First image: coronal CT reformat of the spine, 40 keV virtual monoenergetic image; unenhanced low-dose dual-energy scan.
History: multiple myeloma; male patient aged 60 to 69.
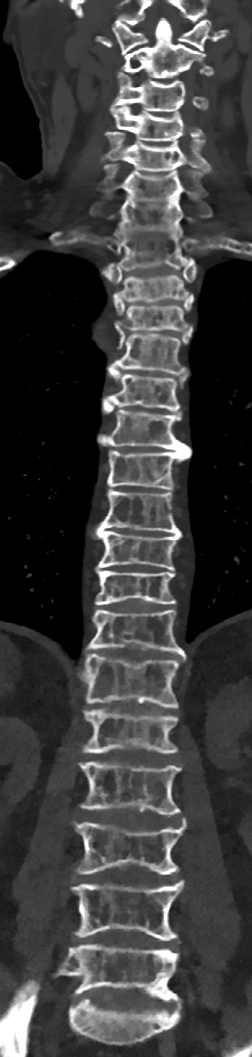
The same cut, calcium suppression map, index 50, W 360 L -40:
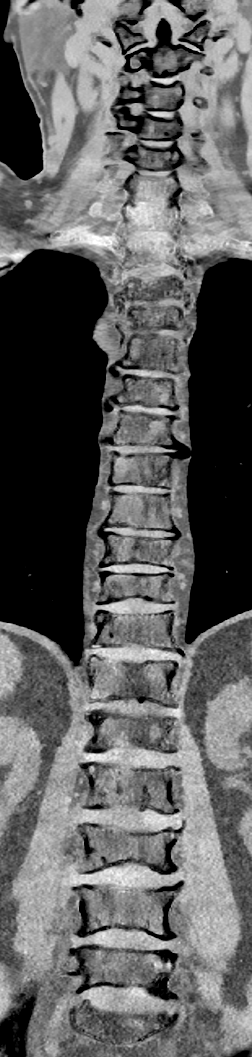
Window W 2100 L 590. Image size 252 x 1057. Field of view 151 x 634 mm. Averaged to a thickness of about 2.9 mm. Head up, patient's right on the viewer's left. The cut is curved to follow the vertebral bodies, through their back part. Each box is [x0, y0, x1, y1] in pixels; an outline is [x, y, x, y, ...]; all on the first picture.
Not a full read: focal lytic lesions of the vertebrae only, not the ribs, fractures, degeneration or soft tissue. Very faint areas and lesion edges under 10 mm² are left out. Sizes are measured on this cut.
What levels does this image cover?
The image shows C1 to L5.
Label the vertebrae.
C1: [96, 19, 228, 54]
C2: [122, 18, 212, 77]
C3: [112, 73, 207, 111]
C4: [110, 107, 203, 141]
C5: [102, 132, 210, 171]
C6: [100, 165, 202, 201]
C7: [89, 189, 212, 230]
T1: [120, 230, 184, 270]
T2: [122, 275, 186, 301]
T3: [123, 306, 186, 330]
T4: [115, 334, 183, 374]
T5: [114, 374, 179, 409]
T6: [107, 410, 188, 450]
T7: [108, 451, 189, 489]
T8: [98, 490, 179, 533]
T9: [97, 531, 179, 569]
T10: [95, 571, 174, 604]
T11: [88, 610, 185, 656]
T12: [84, 654, 178, 706]
L1: [83, 711, 178, 752]
L2: [80, 763, 180, 814]
L3: [75, 823, 186, 873]
L4: [71, 881, 184, 940]
L5: [56, 945, 178, 999]
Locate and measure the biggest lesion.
32 mm osteolytic lesion, in 2 parts (size of the first), outline [157, 835, 161, 835, 163, 843, 162, 849, 165, 851, 163, 860, 160, 862, 147, 861, 143, 855, 139, 858, 136, 858, 131, 854, 122, 857, 121, 854, 117, 855, 114, 852, 115, 844, 122, 848, 126, 844, 124, 840, 125, 837, 134, 837, 138, 840, 137, 849, 139, 852, 141, 854, 146, 853, 149, 849, 143, 846, 143, 837, 146, 837, 150, 843, 155, 843] and [88, 828, 107, 854].
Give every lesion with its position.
- 6 mm osteolytic lesion, at [130, 60, 139, 67].
- 7 mm osteolytic lesion, at [150, 96, 158, 106].
- 8 mm osteolytic lesion, at [147, 124, 153, 137].
- 8 mm osteolytic lesion, at [166, 151, 178, 159].
- 5 mm osteolytic lesion, at [138, 182, 145, 189].
- 12 mm osteolytic lesion, at [133, 209, 145, 224].
- 5 mm osteolytic lesion, at [151, 211, 159, 217].
- 4 mm osteolytic lesion, at [148, 242, 153, 247].
- 9 mm osteolytic lesion, at [166, 239, 175, 253].
- 12 mm osteolytic lesion, in 2 parts (size of the first), [146, 312, 161, 326] and [137, 311, 151, 322].
- 12 mm osteolytic lesion, at [130, 339, 141, 357].
- 7 mm osteolytic lesion, at [153, 346, 157, 356].
- 12 mm osteolytic lesion, at [154, 385, 168, 402].
- 6 mm osteolytic lesion, at [125, 416, 131, 425].
- 16 mm osteolytic lesion, at [142, 422, 164, 440].
- 13 mm osteolytic lesion, in 2 parts (size of the first), [114, 458, 130, 476] and [158, 457, 166, 464].
- 22 mm osteolytic lesion, in 3 parts (size of the first), [114, 497, 144, 524], [150, 507, 155, 521] and [164, 504, 170, 512].
- 11 mm osteolytic lesion, in 3 parts (size of the first), [150, 542, 161, 558], [140, 542, 146, 559] and [114, 547, 126, 559].
- 13 mm osteolytic lesion, in 3 parts (size of the first), [149, 577, 161, 597], [140, 579, 145, 592] and [124, 587, 131, 593].
- 20 mm osteolytic lesion, in 3 parts (size of the first), [146, 616, 168, 644], [112, 617, 124, 642] and [102, 624, 109, 642].
- 9 mm osteolytic lesion, at [135, 630, 147, 640].
- 6 mm osteolytic lesion, at [91, 659, 95, 667].
- 22 mm osteolytic lesion, at [91, 663, 114, 698].
- 9 mm osteolytic lesion, at [118, 666, 124, 680].
- 12 mm osteolytic lesion, at [145, 664, 161, 681].
- 21 mm osteolytic lesion, outline [109, 718, 113, 719, 116, 725, 119, 719, 122, 719, 124, 722, 122, 727, 118, 729, 117, 734, 105, 737, 106, 744, 104, 746, 101, 746, 98, 740, 99, 728, 101, 724, 106, 719].
- 9 mm osteolytic lesion, at [149, 726, 162, 738].
- 5 mm osteolytic lesion, at [89, 767, 93, 774].
- 15 mm osteolytic lesion, in 2 parts (size of the first), [96, 771, 116, 795] and [93, 799, 101, 802].
- 18 mm osteolytic lesion, in 3 parts (size of the first), [149, 776, 165, 805], [122, 771, 140, 793] and [121, 792, 137, 801].
- 32 mm osteolytic lesion, in 2 parts (size of the first), outline [157, 835, 161, 835, 163, 843, 162, 849, 165, 851, 163, 860, 160, 862, 147, 861, 143, 855, 139, 858, 136, 858, 131, 854, 122, 857, 121, 854, 117, 855, 114, 852, 115, 844, 122, 848, 126, 844, 124, 840, 125, 837, 134, 837, 138, 840, 137, 849, 139, 852, 141, 854, 146, 853, 149, 849, 143, 846, 143, 837, 146, 837, 150, 843, 155, 843] and [88, 828, 107, 854].
- 24 mm osteolytic lesion, in 4 parts (size of the first), [133, 893, 161, 929], outline [86, 891, 99, 892, 99, 913, 102, 911, 102, 906, 104, 903, 109, 904, 111, 912, 108, 914, 108, 919, 105, 924, 102, 924, 100, 919, 90, 912, 92, 908, 88, 903], [114, 893, 129, 922] and [91, 921, 96, 928].
- 20 mm osteolytic lesion, at [104, 954, 129, 981].
- 16 mm osteolytic lesion, at [145, 955, 160, 980].